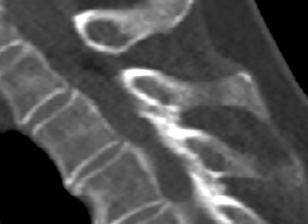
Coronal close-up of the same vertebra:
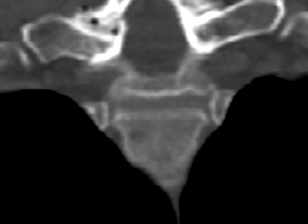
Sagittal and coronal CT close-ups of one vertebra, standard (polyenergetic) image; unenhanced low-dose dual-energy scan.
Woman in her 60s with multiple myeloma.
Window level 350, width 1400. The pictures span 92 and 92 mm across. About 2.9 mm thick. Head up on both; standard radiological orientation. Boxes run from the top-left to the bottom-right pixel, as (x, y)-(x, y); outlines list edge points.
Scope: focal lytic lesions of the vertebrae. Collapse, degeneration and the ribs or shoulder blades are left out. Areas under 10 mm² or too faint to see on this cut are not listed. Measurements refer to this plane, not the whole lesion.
Cervical and thoracic spine.
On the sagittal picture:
0.5 x 0.3 cm focal lytic lesion, at (22, 58)-(38, 70).
0.5 x 0.3 cm focal lytic lesion, at (48, 126)-(62, 141).
0.5 x 0.4 cm focal lytic lesion, at (209, 156)-(224, 169).
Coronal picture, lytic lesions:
0.6 x 0.4 cm focal lytic lesion, at (131, 128)-(146, 143).
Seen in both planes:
The lesion at (48, 126)-(62, 141) (sagittal) is the one at (131, 128)-(146, 143) (coronal).